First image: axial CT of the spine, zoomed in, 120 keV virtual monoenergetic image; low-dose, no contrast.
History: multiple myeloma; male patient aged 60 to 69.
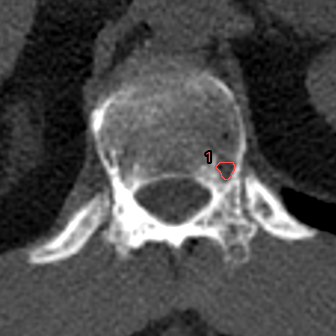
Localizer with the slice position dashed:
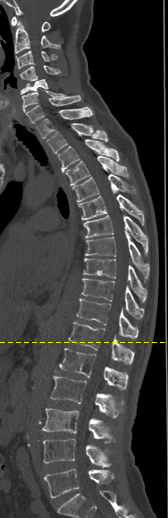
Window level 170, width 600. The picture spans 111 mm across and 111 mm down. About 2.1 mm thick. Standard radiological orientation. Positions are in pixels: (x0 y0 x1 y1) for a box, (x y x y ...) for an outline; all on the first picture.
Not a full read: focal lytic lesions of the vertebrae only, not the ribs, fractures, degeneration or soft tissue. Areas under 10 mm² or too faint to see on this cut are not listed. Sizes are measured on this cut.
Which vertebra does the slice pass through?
Level: T12.
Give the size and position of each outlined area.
1. Lytic lesion, 0.6 x 0.5 cm, at (217 163 233 178).